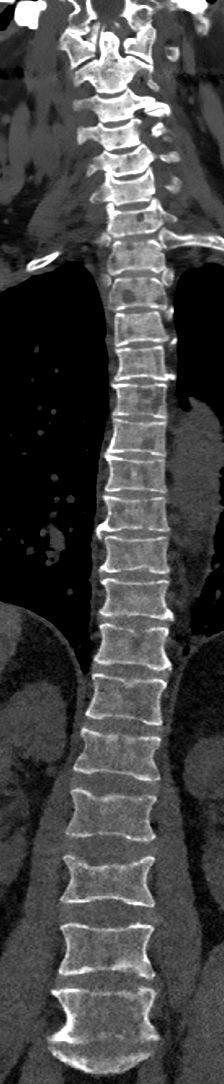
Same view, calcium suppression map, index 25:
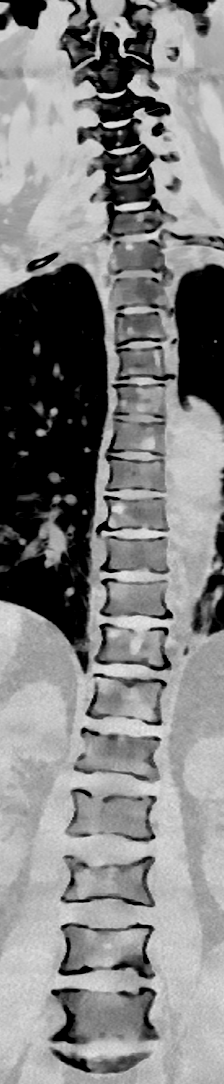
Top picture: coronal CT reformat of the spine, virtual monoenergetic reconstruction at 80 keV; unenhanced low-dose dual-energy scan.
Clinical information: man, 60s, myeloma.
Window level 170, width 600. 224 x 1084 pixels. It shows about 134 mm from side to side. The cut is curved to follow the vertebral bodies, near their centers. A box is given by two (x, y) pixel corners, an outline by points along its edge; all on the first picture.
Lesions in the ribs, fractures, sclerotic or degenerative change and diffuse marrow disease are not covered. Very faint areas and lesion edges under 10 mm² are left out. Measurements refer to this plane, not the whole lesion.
Vertebrae in view: C1 to L5.
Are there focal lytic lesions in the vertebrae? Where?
| Finding | Size | Location |
|---|---|---|
| osteolytic lesion | 6 x 5 mm | (135, 213)-(143, 221) |
| osteolytic lesion | 5 x 3 mm | (111, 256)-(115, 263) |
| osteolytic lesion | 6 x 4 mm | (126, 242)-(133, 249) |
| osteolytic lesion | 10 x 8 mm | (122, 290)-(135, 303) |
| osteolytic lesion | 8 x 5 mm | (154, 295)-(166, 303) |
| osteolytic lesion | 6 x 3 mm | (128, 327)-(133, 335) |
| osteolytic lesion | 12 x 3 mm | (154, 351)-(159, 370) |
| osteolytic lesion | 8 x 6 mm | (136, 401)-(148, 411) |
| osteolytic lesion | 16 x 6 mm | seen as 2 separate areas, of which the first was measured, (150, 387)-(162, 412) and (137, 388)-(153, 397) |
| osteolytic lesion | 10 x 7 mm | (141, 437)-(154, 449) |
| osteolytic lesion | 10 x 5 mm | (142, 473)-(152, 487) |
| osteolytic lesion | 8 x 6 mm | (111, 502)-(123, 513) |
| osteolytic lesion | 13 x 10 mm | (110, 583)-(129, 600) |
| osteolytic lesion | 15 x 7 mm | (130, 634)-(144, 654) |
| osteolytic lesion | 13 x 8 mm | seen as 2 separate areas, of which the first was measured, (132, 705)-(151, 721) and (129, 689)-(139, 703) |
| osteolytic lesion | 4 x 3 mm | (79, 894)-(85, 898) |
| osteolytic lesion | 8 x 6 mm | (85, 931)-(97, 941) |
| osteolytic lesion | 9 x 6 mm | (101, 956)-(115, 965) |
| osteolytic lesion | 20 x 9 mm | (118, 928)-(148, 943) |